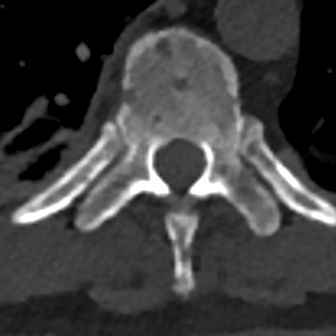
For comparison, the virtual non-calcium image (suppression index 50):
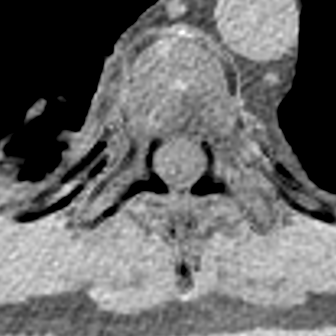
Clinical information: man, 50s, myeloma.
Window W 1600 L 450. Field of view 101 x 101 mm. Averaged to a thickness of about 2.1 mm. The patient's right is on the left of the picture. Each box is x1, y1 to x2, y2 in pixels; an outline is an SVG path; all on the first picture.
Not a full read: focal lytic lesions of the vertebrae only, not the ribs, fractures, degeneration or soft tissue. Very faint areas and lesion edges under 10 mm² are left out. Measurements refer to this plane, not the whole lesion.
First image: spine CT, axial close-up, monoenergetic 40 keV image; low-dose technique without contrast.
The slice lies in the thoracic spine.
Vertebra: x1=74 y1=28 x2=278 y2=235.
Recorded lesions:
[{"label": "focal lytic lesion", "size": "4 by 4 mm", "location": "x1=123 y1=89 x2=135 y2=101"},
{"label": "focal lytic lesion", "size": "6 by 4 mm", "location": "x1=156 y1=38 x2=171 y2=56"}]